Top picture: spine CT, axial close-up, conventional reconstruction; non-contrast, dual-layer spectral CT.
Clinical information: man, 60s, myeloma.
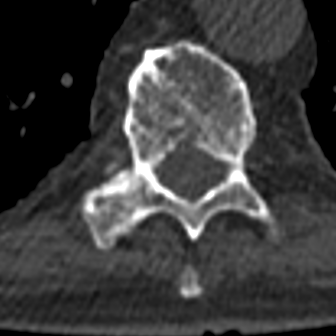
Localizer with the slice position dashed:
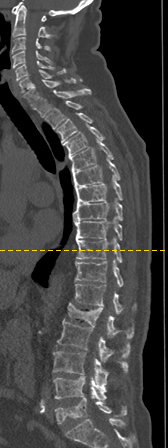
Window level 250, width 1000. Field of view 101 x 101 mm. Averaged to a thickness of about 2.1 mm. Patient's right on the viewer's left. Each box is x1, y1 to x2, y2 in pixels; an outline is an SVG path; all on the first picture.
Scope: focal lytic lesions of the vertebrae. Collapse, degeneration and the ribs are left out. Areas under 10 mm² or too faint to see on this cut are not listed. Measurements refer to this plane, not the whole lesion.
The slice cuts parts of T9 and T10.
Vertebra: x1=84 y1=44 x2=268 y2=248.
Lesions:
[{"label": "lytic lesion", "size": "23 by 10 mm", "location": "seen as 2 separate areas, of which the first was measured, outline M183 51L205 60L209 66L219 67L225 73L222 99L219 93L208 91L199 79L192 78L189 70L181 74L179 81H175L156 65L157 60L176 63Z and outline M186 86H189L191 91L199 87L205 95V114L201 113L191 93H185Z"}]